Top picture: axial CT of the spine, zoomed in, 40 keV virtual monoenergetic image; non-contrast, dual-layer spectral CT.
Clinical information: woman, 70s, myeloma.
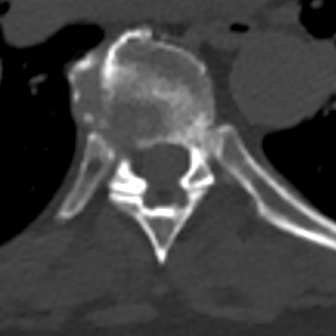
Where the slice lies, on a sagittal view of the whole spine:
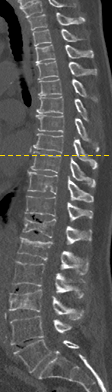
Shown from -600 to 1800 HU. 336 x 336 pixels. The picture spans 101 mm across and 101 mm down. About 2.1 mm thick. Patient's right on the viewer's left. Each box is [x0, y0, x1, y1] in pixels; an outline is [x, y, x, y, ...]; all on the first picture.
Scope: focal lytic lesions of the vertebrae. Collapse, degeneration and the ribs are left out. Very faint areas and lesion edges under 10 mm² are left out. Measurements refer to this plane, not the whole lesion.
The slice cuts parts of T8 and T9.
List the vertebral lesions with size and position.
0.9 x 0.6 cm osteolytic lesion, outline [159, 49, 172, 52, 171, 69, 163, 69, 159, 63, 152, 63, 146, 58, 147, 56, 150, 60, 152, 53].
In all, one osteolytic lesion on this image.